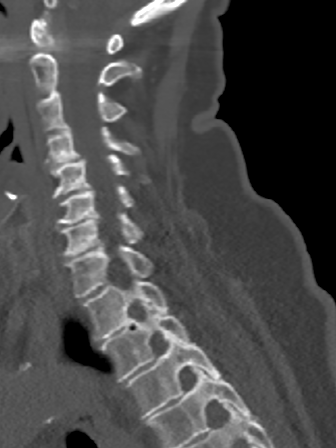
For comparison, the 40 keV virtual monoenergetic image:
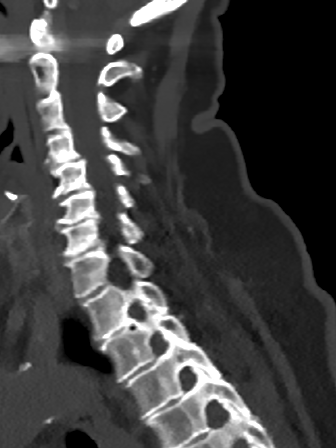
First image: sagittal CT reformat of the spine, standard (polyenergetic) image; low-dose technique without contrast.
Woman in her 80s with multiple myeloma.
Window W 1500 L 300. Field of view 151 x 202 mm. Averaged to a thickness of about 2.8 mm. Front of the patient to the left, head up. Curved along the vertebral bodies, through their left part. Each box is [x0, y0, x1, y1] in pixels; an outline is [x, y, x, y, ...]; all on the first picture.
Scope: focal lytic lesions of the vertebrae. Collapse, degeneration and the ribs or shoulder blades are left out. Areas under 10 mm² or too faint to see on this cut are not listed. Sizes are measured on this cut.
The image shows C1 to T6.
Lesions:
[{"label": "focal osteolytic lesion", "size": "5 x 3 mm", "location": "[36, 67, 42, 77]"}]